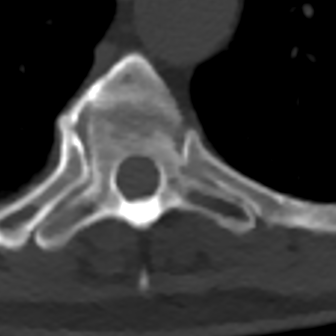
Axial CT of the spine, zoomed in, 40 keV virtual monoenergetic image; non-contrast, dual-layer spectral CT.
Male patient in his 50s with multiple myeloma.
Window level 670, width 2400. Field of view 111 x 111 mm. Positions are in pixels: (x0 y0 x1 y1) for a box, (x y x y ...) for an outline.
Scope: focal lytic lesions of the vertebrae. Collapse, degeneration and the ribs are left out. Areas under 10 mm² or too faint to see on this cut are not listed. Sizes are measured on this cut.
Region: thoracic spine.
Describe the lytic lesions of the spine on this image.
No focal lytic lesion is marked on this image.